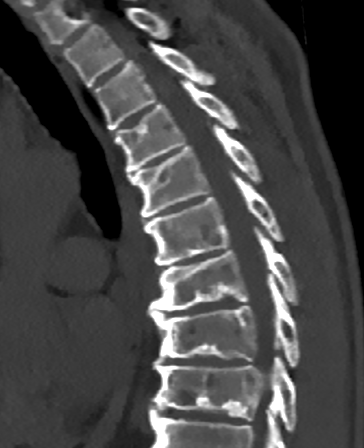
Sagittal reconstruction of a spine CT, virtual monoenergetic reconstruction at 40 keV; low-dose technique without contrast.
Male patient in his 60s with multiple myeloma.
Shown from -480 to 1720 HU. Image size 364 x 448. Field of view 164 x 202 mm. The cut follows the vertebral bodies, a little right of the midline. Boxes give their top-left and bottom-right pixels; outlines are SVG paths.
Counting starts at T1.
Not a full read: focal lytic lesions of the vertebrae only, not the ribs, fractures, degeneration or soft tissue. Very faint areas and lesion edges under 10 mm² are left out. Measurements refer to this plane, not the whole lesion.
Levels shown: T1 to T10.
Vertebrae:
T1: x1=36 y1=0 x2=133 y2=43
T2: x1=64 y1=8 x2=171 y2=85
T3: x1=94 y1=44 x2=213 y2=128
T4: x1=116 y1=81 x2=237 y2=172
T5: x1=129 y1=127 x2=260 y2=217
T6: x1=144 y1=178 x2=280 y2=264
T7: x1=150 y1=234 x2=295 y2=310
T8: x1=150 y1=280 x2=297 y2=365
T9: x1=155 y1=357 x2=295 y2=429
T10: x1=148 y1=407 x2=284 y2=447
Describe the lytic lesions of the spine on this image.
| Finding | Size | Location |
|---|---|---|
| focal osteolytic lesion | partly shown | x1=64 y1=0 x2=80 y2=18 |
| focal osteolytic lesion | 8 x 6 mm | x1=179 y1=390 x2=195 y2=403 |
| focal osteolytic lesion | 5 x 3 mm | x1=207 y1=375 x2=214 y2=385 |